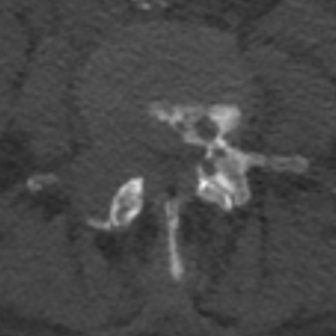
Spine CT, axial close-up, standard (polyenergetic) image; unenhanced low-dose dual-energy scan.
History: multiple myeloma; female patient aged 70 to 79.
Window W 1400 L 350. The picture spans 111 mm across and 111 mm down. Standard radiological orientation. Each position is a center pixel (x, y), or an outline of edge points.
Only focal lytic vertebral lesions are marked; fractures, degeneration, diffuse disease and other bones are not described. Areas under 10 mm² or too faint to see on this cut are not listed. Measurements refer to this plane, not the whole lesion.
Lumbar spine.
Spine lesions on this image:
Osteolytic lesion, 7 mm, at center (204, 128).
Summary: one osteolytic lesion.